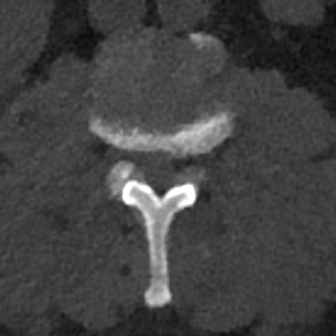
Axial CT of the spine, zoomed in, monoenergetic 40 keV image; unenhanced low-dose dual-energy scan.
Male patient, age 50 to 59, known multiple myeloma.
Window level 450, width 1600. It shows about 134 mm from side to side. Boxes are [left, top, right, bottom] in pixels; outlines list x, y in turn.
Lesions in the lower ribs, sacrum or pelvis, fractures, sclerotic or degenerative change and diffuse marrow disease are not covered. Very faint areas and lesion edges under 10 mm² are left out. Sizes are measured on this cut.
Lumbar spine.
The slice cuts parts of L3 and L4.
L3 lies at [91, 112, 232, 306].
Findings:
No lytic lesion is recorded on this cut.